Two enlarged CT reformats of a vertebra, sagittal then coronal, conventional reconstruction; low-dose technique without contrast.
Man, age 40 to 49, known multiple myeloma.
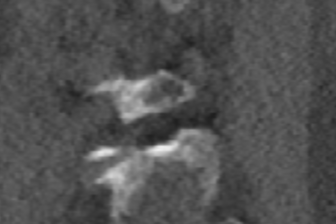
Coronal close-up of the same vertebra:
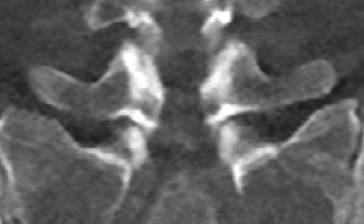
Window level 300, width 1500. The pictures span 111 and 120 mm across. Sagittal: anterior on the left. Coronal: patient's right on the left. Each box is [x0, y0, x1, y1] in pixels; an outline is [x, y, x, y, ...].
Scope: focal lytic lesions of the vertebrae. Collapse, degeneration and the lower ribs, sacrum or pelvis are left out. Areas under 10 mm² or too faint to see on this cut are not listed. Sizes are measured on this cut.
Lumbar spine.
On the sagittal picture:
Focal lytic lesion, 12 mm, outline [167, 80, 174, 81, 180, 87, 180, 92, 149, 102, 148, 96, 151, 92, 159, 90, 160, 85].
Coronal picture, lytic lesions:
6 mm focal lytic lesion, at [103, 2, 116, 19]. Focal lytic lesion, 14 mm, at [241, 77, 282, 98].
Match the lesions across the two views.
The lesion at [148, 80, 180, 103] (sagittal) is the one at [241, 77, 282, 98] (coronal): 11 mm front to back, 14 mm side to side, 8 mm tall.